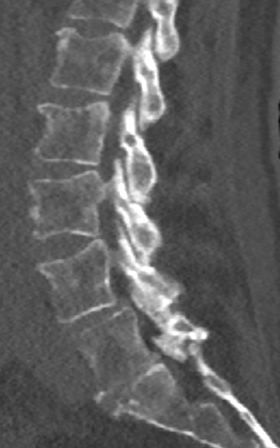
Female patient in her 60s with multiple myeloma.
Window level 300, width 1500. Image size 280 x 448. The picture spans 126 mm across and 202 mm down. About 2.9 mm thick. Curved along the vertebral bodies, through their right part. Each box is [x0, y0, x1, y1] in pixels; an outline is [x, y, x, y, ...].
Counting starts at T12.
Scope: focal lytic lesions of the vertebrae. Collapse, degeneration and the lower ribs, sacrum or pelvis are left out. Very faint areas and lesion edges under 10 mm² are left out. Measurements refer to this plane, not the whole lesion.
Spine CT, sagittal reformat, conventional image; low-dose technique without contrast.
Levels shown: T12 to L5.
Spine lesions on this image:
[{"label": "lytic lesion", "size": "1.1 x 0.5 cm", "location": "[70, 39, 93, 52]"},
{"label": "lytic lesion", "size": "2.0 x 1.4 cm", "location": "outline [56, 187, 62, 191, 67, 191, 69, 196, 74, 198, 74, 203, 80, 208, 80, 217, 73, 223, 73, 226, 61, 225, 64, 215, 68, 212, 66, 206, 55, 207, 51, 204, 48, 206, 47, 211, 42, 209, 41, 198, 47, 196, 51, 190]"},
{"label": "lytic lesion", "size": "1.9 x 1.1 cm", "location": "outline [97, 250, 102, 252, 104, 263, 101, 266, 92, 261, 89, 263, 89, 265, 94, 270, 99, 271, 99, 273, 95, 274, 81, 287, 79, 285, 81, 276, 75, 270, 73, 263, 84, 263, 87, 260, 88, 255, 93, 257]"}]